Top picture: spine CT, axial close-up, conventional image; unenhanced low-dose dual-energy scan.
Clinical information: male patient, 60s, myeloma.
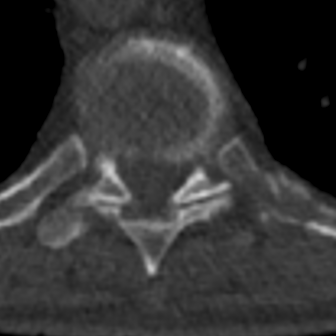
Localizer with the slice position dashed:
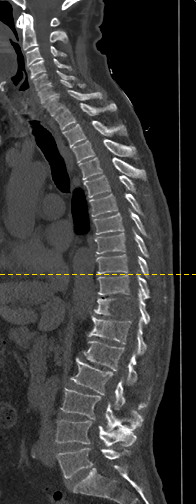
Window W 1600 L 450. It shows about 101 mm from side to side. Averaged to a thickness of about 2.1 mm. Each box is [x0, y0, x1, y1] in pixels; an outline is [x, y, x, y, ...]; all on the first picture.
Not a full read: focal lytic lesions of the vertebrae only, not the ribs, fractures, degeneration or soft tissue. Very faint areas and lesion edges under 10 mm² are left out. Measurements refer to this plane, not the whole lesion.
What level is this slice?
The slice cuts parts of T9 and T10.
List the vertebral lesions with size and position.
No lytic lesion is recorded on this cut.